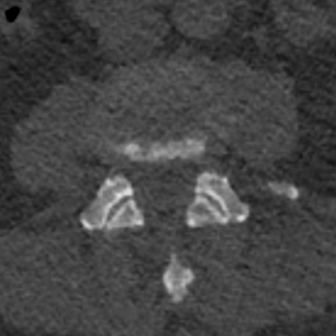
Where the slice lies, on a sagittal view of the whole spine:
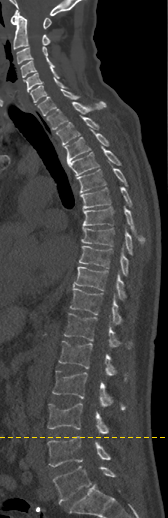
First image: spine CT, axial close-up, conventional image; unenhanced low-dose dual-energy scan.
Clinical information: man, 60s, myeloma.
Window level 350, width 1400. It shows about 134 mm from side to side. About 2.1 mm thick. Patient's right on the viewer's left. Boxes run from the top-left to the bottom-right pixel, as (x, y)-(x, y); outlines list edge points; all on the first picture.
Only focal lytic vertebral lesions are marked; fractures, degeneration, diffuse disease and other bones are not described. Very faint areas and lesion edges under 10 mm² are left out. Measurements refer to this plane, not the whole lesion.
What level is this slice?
Levels in the slice: L3 and L4.
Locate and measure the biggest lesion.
No lytic lesion was outlined on this cut.